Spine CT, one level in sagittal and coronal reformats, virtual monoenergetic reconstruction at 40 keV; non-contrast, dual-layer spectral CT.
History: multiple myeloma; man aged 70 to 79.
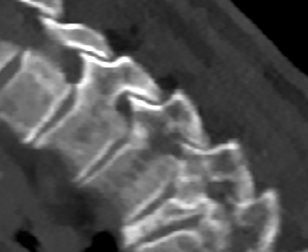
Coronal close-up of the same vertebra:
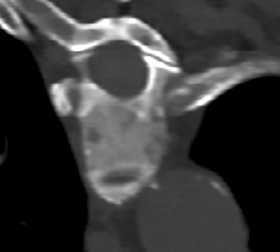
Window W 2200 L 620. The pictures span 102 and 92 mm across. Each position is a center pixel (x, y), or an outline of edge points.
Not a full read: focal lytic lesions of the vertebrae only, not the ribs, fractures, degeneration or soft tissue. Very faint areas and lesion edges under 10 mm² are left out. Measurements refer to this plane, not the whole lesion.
The pictures show the thoracic spine.
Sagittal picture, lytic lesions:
- Osteolytic lesion, 0.6 x 0.5 cm, at center (81, 134).
- Osteolytic lesion, 0.7 x 0.4 cm, at center (132, 171).
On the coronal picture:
- Osteolytic lesion, 0.6 x 0.4 cm, at center (94, 135).
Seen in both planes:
Sagittal center (81, 134) matches coronal center (94, 135).